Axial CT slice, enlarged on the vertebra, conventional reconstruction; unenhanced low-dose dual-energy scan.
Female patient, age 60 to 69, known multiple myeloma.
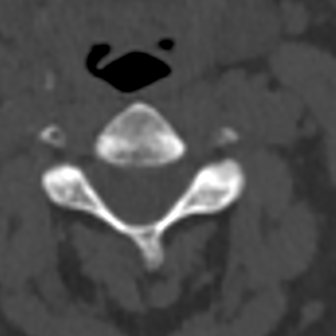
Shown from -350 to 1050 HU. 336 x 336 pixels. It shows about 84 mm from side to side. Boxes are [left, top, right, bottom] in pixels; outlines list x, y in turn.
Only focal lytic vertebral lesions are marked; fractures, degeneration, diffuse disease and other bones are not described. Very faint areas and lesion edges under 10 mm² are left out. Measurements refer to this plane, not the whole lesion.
Region: cervical spine.
Vertebra: [42, 104, 244, 267].
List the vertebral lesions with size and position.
No lytic lesion is recorded on this cut.